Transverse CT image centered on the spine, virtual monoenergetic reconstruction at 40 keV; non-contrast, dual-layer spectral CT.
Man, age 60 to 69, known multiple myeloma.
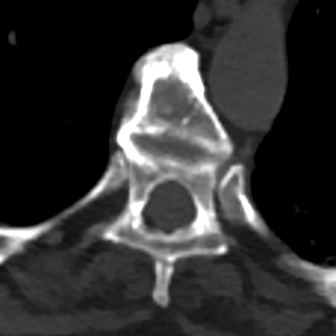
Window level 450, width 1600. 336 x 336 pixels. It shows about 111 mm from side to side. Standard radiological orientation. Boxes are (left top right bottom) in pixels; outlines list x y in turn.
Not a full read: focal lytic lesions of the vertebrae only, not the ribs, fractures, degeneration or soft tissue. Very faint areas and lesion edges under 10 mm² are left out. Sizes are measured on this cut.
Thoracic spine.
The slice cuts parts of T5 and T6.
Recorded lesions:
No lytic lesion was outlined on this cut.